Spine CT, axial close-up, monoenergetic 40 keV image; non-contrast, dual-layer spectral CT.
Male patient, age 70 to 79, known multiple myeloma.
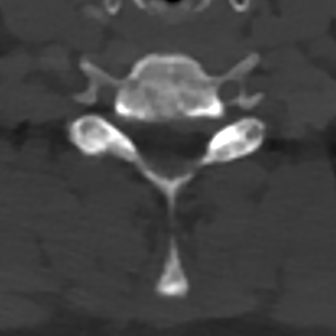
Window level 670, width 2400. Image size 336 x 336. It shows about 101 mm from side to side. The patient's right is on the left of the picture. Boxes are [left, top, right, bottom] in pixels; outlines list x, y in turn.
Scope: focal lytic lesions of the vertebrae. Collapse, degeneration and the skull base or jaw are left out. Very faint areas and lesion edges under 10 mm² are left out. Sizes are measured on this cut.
Cervical spine.
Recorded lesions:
No lytic lesion is recorded on this cut.